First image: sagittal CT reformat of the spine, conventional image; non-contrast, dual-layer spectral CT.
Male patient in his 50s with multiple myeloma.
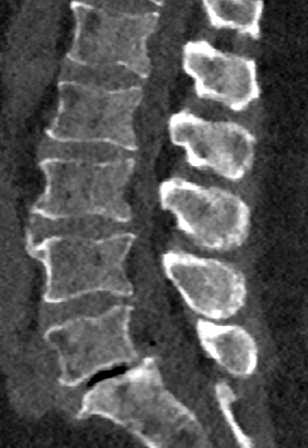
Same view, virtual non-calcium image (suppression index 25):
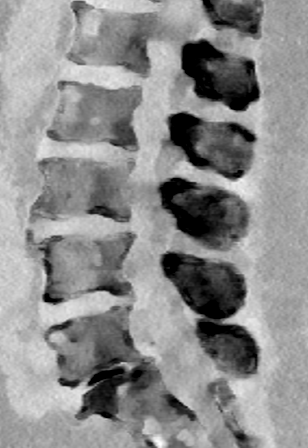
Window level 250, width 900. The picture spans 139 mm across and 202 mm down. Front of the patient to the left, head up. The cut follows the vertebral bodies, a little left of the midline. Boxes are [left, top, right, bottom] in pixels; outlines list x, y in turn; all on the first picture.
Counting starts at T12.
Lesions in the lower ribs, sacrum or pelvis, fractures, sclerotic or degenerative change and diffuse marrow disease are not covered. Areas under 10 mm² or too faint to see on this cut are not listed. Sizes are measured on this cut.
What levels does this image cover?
Levels shown: T12 to L5.
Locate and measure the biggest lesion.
14 by 7 mm focal osteolytic lesion, at [51, 331, 76, 354].
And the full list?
10 by 7 mm focal osteolytic lesion, at [86, 12, 100, 34].
9 by 6 mm focal osteolytic lesion, at [64, 87, 79, 107].
5 by 3 mm focal osteolytic lesion, at [90, 119, 98, 127].
6 by 3 mm focal osteolytic lesion, at [94, 254, 100, 265].
14 by 7 mm focal osteolytic lesion, at [51, 331, 76, 354].